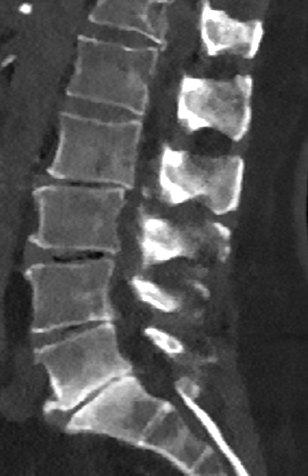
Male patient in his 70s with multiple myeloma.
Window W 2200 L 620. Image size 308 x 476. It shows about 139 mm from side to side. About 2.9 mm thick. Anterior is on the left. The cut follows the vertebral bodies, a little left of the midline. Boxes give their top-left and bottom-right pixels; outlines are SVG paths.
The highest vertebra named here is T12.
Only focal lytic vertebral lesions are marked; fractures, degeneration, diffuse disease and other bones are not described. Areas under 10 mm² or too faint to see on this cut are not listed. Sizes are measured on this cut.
Sagittal CT reformat of the spine, virtual monoenergetic reconstruction at 40 keV; unenhanced low-dose dual-energy scan.
Vertebrae in view: T12 to L5.
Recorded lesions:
No lytic lesion is recorded on this cut.